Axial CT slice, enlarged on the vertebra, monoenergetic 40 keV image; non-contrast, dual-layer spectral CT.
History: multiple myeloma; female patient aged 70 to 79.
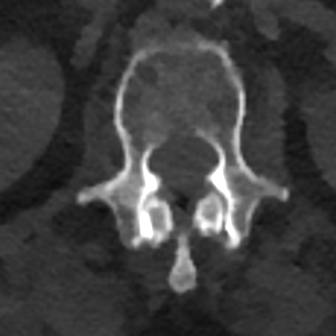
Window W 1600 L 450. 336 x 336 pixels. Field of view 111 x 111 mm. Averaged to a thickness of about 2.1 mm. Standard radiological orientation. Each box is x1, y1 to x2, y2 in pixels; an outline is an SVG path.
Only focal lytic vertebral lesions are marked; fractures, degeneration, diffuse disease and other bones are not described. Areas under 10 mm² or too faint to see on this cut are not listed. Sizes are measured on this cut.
Thoracic and lumbar spine.
The vertebra's cross-section is at x1=77 y1=40 x2=287 y2=247.
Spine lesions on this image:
Lytic lesion, 8 x 5 mm, at x1=137 y1=65 x2=156 y2=83.